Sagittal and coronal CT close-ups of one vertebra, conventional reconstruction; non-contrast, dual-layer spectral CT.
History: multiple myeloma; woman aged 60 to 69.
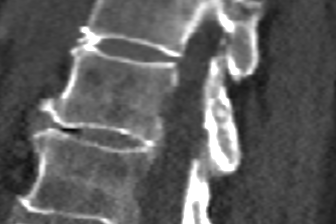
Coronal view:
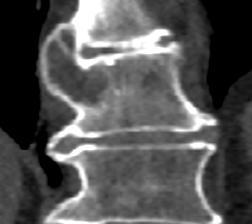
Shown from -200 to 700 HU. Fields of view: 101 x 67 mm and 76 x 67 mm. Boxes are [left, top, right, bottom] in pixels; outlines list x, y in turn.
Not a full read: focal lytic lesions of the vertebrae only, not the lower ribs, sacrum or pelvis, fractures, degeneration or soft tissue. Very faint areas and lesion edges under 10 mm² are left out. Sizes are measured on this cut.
The pictures show the thoracic and lumbar spine.
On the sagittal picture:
5 x 4 mm lytic lesion, at [86, 69, 99, 83].
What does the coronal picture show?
- 23 x 12 mm lytic lesion, in 2 parts (size of the first), outline [50, 42, 57, 42, 63, 55, 80, 71, 101, 72, 101, 77, 107, 81, 107, 87, 100, 101, 91, 104, 74, 100, 53, 80, 50, 76, 50, 61, 47, 58] and [61, 33, 72, 49].
- 5 x 4 mm lytic lesion, at [143, 72, 158, 84].
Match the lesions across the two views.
The lesion at [86, 69, 99, 83] (sagittal) is the one at [143, 72, 158, 84] (coronal): 4 mm front to back, 5 mm side to side, 4 mm tall.